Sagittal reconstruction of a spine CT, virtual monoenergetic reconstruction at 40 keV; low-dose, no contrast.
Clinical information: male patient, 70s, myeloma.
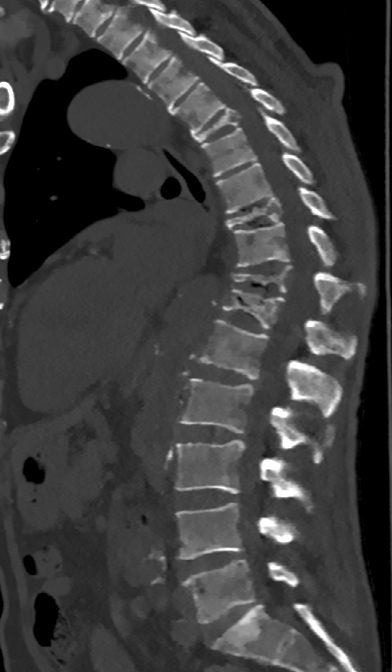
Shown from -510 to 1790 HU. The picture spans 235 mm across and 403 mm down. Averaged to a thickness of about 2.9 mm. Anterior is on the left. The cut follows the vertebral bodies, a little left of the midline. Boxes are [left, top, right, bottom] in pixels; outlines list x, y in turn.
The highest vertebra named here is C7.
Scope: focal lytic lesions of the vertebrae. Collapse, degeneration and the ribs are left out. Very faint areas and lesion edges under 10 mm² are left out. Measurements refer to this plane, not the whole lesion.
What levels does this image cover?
The image shows C7 to L5.
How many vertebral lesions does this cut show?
Three lytic lesions.
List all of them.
6 mm lytic lesion, at [127, 62, 135, 67].
10 mm lytic lesion, at [186, 111, 200, 125].
7 mm lytic lesion, at [246, 235, 253, 244].